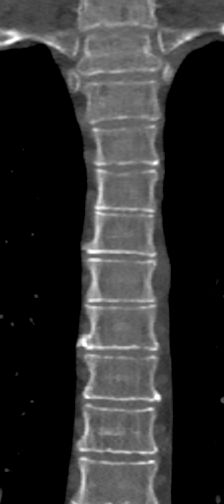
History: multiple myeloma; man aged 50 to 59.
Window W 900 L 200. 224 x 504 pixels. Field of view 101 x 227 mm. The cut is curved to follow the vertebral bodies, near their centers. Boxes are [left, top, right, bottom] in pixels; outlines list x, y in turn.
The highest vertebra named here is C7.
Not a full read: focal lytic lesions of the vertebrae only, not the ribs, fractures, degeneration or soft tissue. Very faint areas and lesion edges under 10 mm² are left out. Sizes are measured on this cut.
Coronal CT reformat of the spine, 80 keV virtual monoenergetic image; low-dose, no contrast.
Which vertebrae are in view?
Levels shown: C7 to T10.
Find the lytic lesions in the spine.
- 8 mm focal osteolytic lesion, at [141, 181, 148, 198].
- 9 mm focal osteolytic lesion, at [139, 323, 148, 341].
- 7 mm focal osteolytic lesion, at [139, 365, 148, 379].
- 5 mm focal osteolytic lesion, at [89, 417, 99, 423].
- 9 mm focal osteolytic lesion, in 2 parts (size of the first), [141, 413, 149, 432] and [123, 415, 136, 426].